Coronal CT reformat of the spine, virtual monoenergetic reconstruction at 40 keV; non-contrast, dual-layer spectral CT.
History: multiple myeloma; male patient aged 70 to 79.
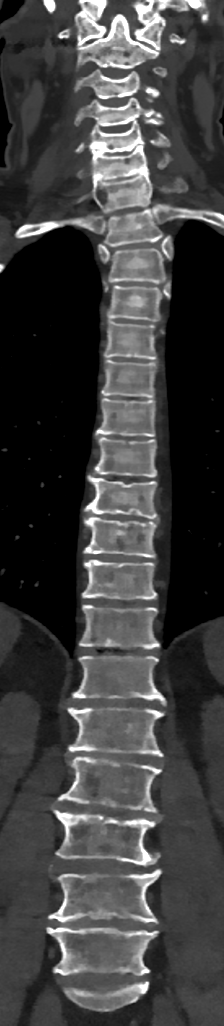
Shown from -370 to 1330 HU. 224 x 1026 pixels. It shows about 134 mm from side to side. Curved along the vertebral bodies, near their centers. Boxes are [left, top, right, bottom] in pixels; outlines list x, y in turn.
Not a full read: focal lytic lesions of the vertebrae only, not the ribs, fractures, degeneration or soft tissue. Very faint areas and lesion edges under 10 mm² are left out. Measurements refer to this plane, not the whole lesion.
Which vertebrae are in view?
Levels shown: C1 to L5.
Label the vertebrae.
C1: [59, 12, 184, 49]; C2: [78, 15, 166, 76]; C3: [75, 70, 158, 98]; C4: [74, 98, 159, 125]; C5: [76, 119, 169, 151]; C6: [77, 145, 169, 179]; C7: [77, 172, 187, 211]; T1: [104, 210, 163, 246]; T2: [108, 248, 164, 283]; T3: [107, 286, 161, 321]; T4: [104, 322, 156, 359]; T5: [101, 361, 156, 397]; T6: [97, 399, 155, 435]; T7: [95, 438, 156, 475]; T8: [86, 477, 156, 517]; T9: [84, 517, 155, 555]; T10: [82, 560, 156, 598]; T11: [79, 605, 159, 647]; T12: [73, 655, 164, 704]; L1: [68, 709, 163, 755]; L2: [58, 757, 161, 810]; L3: [55, 810, 159, 864]; L4: [48, 870, 160, 921]; L5: [47, 928, 157, 974]
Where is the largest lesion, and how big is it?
14 mm focal lytic lesion, at [97, 182, 107, 204].
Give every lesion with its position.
14 mm focal lytic lesion, at [97, 182, 107, 204].
7 mm focal lytic lesion, at [117, 540, 124, 550].
6 mm focal lytic lesion, at [138, 534, 144, 542].
10 mm focal lytic lesion, at [86, 775, 99, 790].
11 mm focal lytic lesion, at [72, 826, 89, 838].
10 mm focal lytic lesion, at [123, 827, 137, 838].